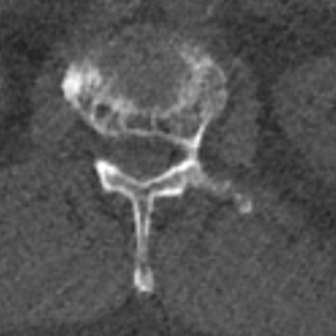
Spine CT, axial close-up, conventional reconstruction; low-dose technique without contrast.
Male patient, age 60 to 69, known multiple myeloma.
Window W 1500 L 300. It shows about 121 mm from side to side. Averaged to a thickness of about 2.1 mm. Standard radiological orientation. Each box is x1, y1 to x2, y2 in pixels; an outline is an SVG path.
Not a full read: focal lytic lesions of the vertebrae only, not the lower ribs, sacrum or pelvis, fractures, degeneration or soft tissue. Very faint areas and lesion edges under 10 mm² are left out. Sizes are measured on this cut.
Lumbar spine.
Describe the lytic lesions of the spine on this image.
5 x 4 mm focal osteolytic lesion, at x1=97 y1=104 x2=109 y2=116. Focal osteolytic lesion, 6 x 4 mm, at x1=156 y1=120 x2=169 y2=133.
Total: two focal osteolytic lesions.